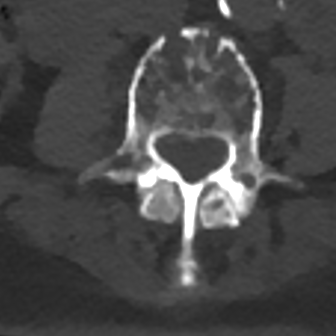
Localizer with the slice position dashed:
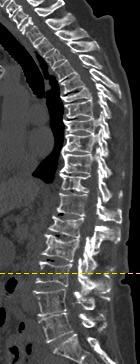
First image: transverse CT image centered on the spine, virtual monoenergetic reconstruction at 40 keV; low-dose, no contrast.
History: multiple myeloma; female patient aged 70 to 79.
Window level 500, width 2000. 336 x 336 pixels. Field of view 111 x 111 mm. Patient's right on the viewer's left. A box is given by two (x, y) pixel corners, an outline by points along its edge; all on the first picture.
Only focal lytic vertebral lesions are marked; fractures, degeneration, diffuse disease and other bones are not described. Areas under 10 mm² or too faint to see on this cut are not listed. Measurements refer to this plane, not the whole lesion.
The slice cuts parts of L2 and L3.
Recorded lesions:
3.5 x 1.2 cm focal lytic lesion, seen as 5 separate areas, of which the first was measured, outline (198, 37) (216, 37) (215, 56) (218, 57) (224, 49) (228, 49) (240, 67) (234, 78) (235, 82) (245, 84) (252, 91) (255, 106) (249, 126) (242, 133) (236, 133) (229, 111) (224, 109) (221, 98) (215, 94) (215, 85) (226, 70) (215, 70) (212, 67) (206, 58) (205, 46) (195, 41), (159, 31)-(193, 89), outline (147, 61) (154, 64) (155, 70) (153, 74) (146, 76) (146, 82) (151, 86) (160, 79) (166, 85) (166, 88) (160, 89) (155, 96) (157, 112) (151, 121) (147, 121) (138, 112) (138, 97) (141, 93) (138, 82) (147, 69), (178, 111)-(214, 127) and (192, 69)-(205, 80).
Summary: one focal lytic lesion.